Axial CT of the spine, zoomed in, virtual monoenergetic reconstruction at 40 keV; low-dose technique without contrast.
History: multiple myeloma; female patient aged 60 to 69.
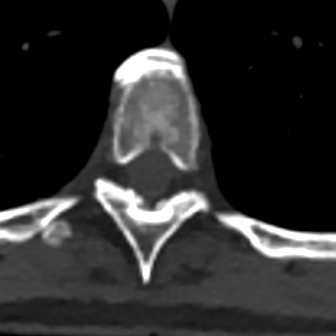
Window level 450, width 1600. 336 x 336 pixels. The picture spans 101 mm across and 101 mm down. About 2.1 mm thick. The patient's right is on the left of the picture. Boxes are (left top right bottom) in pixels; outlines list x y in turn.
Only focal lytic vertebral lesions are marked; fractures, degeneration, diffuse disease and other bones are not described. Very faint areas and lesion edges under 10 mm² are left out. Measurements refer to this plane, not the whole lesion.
The slice lies in the thoracic spine.
Levels in the slice: T3, T4 and T5.
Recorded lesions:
6 by 3 mm focal lytic lesion, at (120 131 131 149).